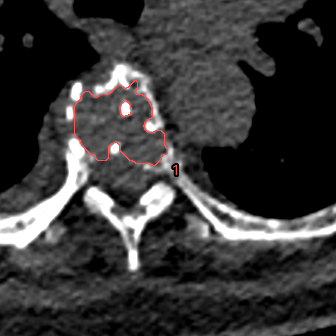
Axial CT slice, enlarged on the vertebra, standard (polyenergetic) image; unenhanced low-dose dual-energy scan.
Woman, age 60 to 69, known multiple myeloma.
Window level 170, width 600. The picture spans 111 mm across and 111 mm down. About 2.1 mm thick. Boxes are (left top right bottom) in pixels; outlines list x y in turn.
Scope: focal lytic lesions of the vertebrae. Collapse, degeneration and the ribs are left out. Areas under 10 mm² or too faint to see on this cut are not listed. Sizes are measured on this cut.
The slice lies in the thoracic spine.
The vertebra's cross-section is at (66 65 172 270).
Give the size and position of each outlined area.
1. Osteolytic lesion, 3.4 x 2.6 cm, outline (135 81 134 93 143 96 151 108 143 129 147 133 160 131 166 152 154 164 136 162 113 141 107 146 107 157 98 159 75 133 75 106 85 92 96 98 110 94 118 86 126 89).